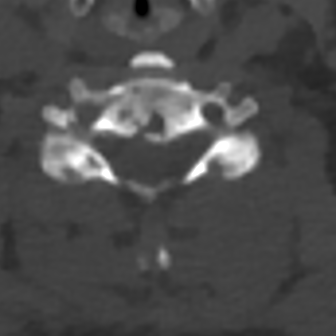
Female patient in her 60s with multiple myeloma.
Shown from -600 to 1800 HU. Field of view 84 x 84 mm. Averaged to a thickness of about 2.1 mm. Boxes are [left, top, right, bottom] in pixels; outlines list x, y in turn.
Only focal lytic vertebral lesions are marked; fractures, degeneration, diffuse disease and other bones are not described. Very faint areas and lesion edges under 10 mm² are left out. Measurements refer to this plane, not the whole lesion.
Axial CT of the spine, zoomed in, 40 keV virtual monoenergetic image; non-contrast, dual-layer spectral CT.
Cervical spine.
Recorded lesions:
6 x 5 mm lytic lesion, at [141, 112, 163, 132].
Total: one lytic lesion.